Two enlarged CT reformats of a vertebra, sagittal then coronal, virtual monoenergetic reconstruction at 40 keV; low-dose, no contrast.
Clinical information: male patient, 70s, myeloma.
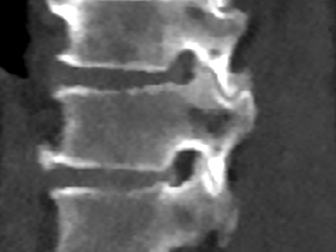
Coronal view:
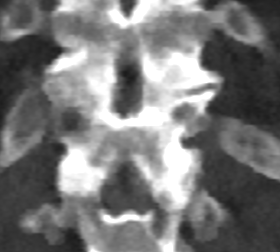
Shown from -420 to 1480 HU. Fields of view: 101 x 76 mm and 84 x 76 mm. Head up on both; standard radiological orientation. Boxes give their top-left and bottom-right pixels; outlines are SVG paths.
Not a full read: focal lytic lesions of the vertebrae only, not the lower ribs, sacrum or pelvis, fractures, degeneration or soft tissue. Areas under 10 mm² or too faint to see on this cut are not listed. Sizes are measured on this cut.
Region: thoracic and lumbar spine.
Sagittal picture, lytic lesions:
[{"label": "focal lytic lesion", "size": "5 mm", "location": "x1=189 y1=7 x2=203 y2=18"},
{"label": "focal lytic lesion", "size": "13 mm", "location": "outline M190 109H199L203 115L226 113L230 118L218 131L210 132L203 124L192 120L189 115Z"}]
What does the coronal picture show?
[{"label": "focal lytic lesion", "size": "6 mm", "location": "x1=61 y1=113 x2=79 y2=130"}]
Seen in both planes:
The lesion at x1=189 y1=109 x2=230 y2=132 (sagittal) is the one at x1=61 y1=113 x2=79 y2=130 (coronal): 12 mm front to back, 6 mm side to side, 7 mm tall.